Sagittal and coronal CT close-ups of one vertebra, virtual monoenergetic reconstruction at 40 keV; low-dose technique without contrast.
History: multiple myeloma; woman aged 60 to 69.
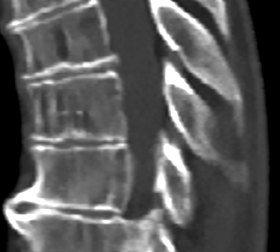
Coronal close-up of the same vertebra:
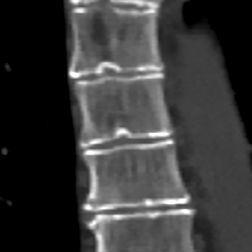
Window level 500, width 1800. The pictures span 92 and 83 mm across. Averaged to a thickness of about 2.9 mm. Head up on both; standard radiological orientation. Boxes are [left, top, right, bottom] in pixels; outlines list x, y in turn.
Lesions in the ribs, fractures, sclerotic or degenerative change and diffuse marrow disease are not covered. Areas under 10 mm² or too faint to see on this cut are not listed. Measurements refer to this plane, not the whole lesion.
Region: thoracic spine.
Centered on T7. Also in view: T5, T6, T8 and T9.
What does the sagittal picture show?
- Focal osteolytic lesion, 11 mm, at [51, 29, 67, 59].
- Focal osteolytic lesion, 16 mm, at [78, 15, 105, 61].
- Focal osteolytic lesion, 19 mm, seen as 2 separate areas, of which the first was measured, outline [58, 89, 65, 89, 69, 94, 75, 95, 78, 102, 91, 105, 88, 116, 97, 132, 88, 132, 80, 126, 75, 126, 71, 117, 64, 120, 64, 127, 61, 131, 53, 130, 59, 125, 58, 116, 68, 112, 66, 102, 62, 111, 56, 108] and [41, 90, 50, 134].
- Focal osteolytic lesion, 6 mm, at [104, 78, 117, 97].
- Focal osteolytic lesion, 12 mm, at [51, 157, 69, 192].
- Focal osteolytic lesion, partly visible, at [89, 224, 103, 251].
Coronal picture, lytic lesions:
Focal osteolytic lesion, 16 mm, at [90, 13, 109, 59].
Focal osteolytic lesion, 15 mm, at [90, 90, 129, 130].
Focal osteolytic lesion, 6 mm, at [117, 164, 127, 181].
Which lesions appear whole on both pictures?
The lesion at [51, 29, 67, 59] (sagittal) is the one at [90, 13, 109, 59] (coronal): 5 mm front to back, 6 mm side to side, 15 mm tall.
Sagittal [51, 157, 69, 192] matches coronal [117, 164, 127, 181]; AP 6 mm, transverse 3 mm, craniocaudal 12 mm.